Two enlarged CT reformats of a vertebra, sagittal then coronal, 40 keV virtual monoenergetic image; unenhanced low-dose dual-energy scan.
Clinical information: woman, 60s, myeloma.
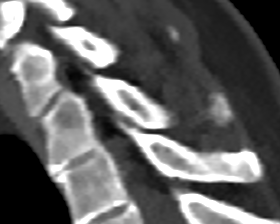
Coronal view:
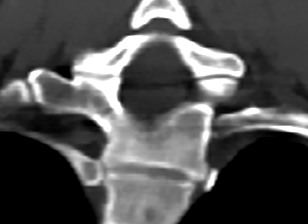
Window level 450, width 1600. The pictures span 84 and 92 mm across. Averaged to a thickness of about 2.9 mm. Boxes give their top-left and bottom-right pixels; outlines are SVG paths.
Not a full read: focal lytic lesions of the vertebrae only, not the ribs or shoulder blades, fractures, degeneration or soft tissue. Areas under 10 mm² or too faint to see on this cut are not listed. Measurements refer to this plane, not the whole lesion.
Cervical and thoracic spine.
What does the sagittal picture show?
No lytic lesion was outlined on this cut.
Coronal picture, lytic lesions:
No lytic lesion was outlined on this cut.